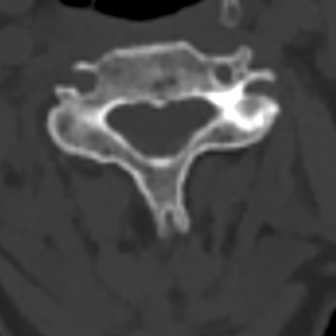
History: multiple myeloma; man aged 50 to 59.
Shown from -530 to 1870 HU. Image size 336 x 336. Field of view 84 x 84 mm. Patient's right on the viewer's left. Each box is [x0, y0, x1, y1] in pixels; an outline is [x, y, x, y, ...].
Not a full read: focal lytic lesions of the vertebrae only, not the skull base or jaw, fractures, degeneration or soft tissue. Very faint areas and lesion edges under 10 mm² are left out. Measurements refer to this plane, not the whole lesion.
Spine CT, axial close-up, monoenergetic 40 keV image; non-contrast, dual-layer spectral CT.
The slice lies in the cervical spine.
The slice passes through C4.
The vertebra's cross-section is at [48, 42, 277, 232].
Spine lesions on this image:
No lytic lesion is recorded on this cut.